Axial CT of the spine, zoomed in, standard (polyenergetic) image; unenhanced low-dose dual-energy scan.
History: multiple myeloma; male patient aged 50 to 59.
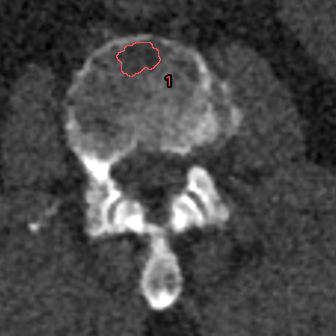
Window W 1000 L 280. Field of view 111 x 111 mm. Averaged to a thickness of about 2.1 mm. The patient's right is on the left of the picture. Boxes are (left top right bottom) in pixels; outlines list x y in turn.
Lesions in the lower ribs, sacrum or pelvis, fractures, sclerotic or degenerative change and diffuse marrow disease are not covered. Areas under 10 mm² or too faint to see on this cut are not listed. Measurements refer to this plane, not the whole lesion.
Region: lumbar spine.
Vertebra: (31 34 240 237).
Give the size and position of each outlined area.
1. 1.4 x 1.0 cm focal osteolytic lesion, at (117 43 159 75).